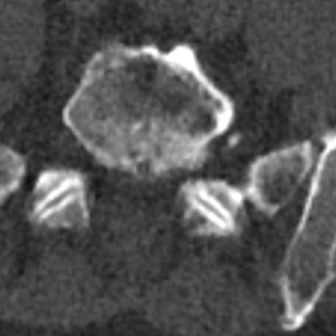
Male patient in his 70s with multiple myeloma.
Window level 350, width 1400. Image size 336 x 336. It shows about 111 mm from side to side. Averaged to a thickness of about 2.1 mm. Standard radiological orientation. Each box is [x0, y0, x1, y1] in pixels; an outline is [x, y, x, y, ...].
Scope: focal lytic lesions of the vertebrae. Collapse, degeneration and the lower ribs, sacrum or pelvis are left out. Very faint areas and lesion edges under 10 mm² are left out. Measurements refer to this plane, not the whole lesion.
Axial CT of the spine, zoomed in, conventional image; low-dose technique without contrast.
The slice lies in the lumbar spine.
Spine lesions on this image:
13 x 11 mm lytic lesion, at [125, 61, 157, 95].
11 x 7 mm lytic lesion, at [161, 93, 191, 113].
7 x 5 mm lytic lesion, at [193, 114, 210, 130].